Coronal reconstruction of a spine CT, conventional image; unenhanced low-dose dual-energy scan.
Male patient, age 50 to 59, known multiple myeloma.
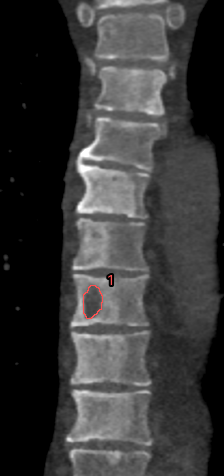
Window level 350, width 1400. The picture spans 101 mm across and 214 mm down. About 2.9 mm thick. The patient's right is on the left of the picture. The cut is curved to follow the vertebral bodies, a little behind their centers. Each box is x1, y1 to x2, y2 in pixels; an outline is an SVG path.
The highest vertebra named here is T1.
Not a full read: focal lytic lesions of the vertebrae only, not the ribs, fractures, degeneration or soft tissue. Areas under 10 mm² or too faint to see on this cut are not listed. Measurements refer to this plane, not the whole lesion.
The image shows T1 to T10.
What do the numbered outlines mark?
1. Focal osteolytic lesion, 1.4 x 0.8 cm, at x1=84 y1=286 x2=101 y2=317.